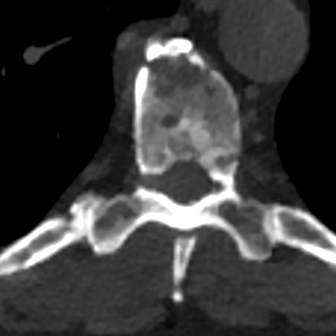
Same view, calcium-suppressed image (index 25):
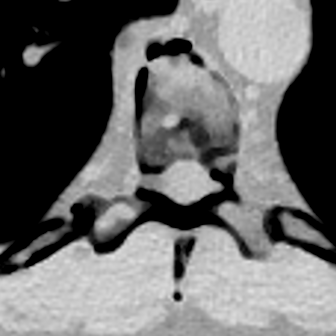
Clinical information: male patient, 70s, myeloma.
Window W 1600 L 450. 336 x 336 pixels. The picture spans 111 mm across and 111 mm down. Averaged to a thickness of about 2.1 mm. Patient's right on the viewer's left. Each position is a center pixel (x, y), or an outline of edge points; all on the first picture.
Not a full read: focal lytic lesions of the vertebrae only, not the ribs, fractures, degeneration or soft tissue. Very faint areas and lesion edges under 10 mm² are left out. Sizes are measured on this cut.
Top picture: axial CT of the spine, zoomed in, monoenergetic 40 keV image; unenhanced low-dose dual-energy scan.
Thoracic spine.
Levels in the slice: T8 and T9.
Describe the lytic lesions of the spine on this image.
20 mm osteolytic lesion, at center (177, 76). 6 mm osteolytic lesion, at center (170, 120). Osteolytic lesion, 6 mm, at center (224, 162).
Total: three osteolytic lesions. The largest measures 20 mm.